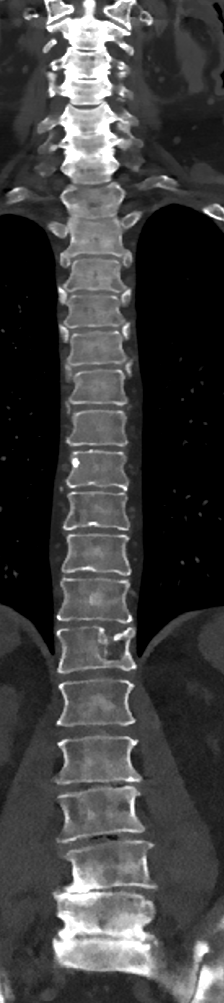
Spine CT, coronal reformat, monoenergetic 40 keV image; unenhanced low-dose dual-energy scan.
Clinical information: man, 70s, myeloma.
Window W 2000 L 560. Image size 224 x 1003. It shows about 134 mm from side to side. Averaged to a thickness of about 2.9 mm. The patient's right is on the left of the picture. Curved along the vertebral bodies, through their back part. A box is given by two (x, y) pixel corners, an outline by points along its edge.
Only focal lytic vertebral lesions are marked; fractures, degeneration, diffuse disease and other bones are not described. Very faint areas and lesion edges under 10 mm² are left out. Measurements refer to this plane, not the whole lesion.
Vertebrae in view: C1 to L5.
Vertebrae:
C1: (23, 0)-(152, 29)
C2: (42, 0)-(134, 53)
C3: (51, 46)-(128, 77)
C4: (48, 71)-(131, 104)
C5: (38, 101)-(137, 133)
C6: (38, 123)-(142, 158)
C7: (36, 145)-(142, 183)
T1: (60, 183)-(124, 218)
T2: (67, 218)-(124, 255)
T3: (64, 259)-(124, 292)
T4: (65, 295)-(123, 327)
T5: (67, 331)-(126, 365)
T6: (70, 370)-(126, 404)
T7: (67, 410)-(127, 445)
T8: (67, 450)-(128, 488)
T9: (64, 492)-(129, 530)
T10: (61, 535)-(129, 574)
T11: (57, 578)-(131, 622)
T12: (56, 626)-(136, 672)
L1: (57, 680)-(134, 725)
L2: (54, 737)-(141, 782)
L3: (57, 786)-(144, 841)
L4: (66, 841)-(154, 891)
L5: (54, 892)-(154, 939)
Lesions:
0.7 x 0.3 cm osteolytic lesion, at (75, 510)-(79, 520).
0.5 x 0.3 cm osteolytic lesion, at (119, 587)-(123, 593).
1.5 x 1.0 cm osteolytic lesion, at (106, 640)-(125, 659).
1.3 x 0.5 cm osteolytic lesion, at (70, 799)-(77, 819).
0.6 x 0.5 cm osteolytic lesion, at (119, 802)-(128, 809).